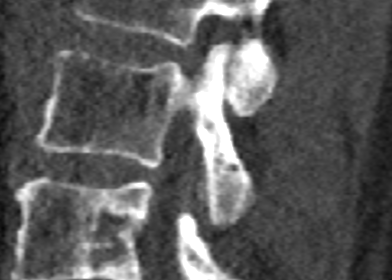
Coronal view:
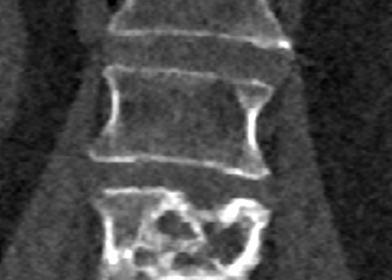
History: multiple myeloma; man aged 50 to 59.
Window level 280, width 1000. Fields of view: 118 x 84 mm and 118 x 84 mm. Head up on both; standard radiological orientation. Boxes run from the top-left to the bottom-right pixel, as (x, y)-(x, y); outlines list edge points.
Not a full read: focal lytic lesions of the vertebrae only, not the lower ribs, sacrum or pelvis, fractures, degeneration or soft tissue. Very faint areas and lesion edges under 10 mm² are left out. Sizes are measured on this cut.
Spine CT, one level in sagittal and coronal reformats, standard (polyenergetic) image; non-contrast, dual-layer spectral CT.
The pictures show the lumbar spine.
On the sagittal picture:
28 mm osteolytic lesion, outline (91, 75) (104, 76) (102, 89) (105, 91) (116, 89) (122, 93) (146, 89) (147, 100) (141, 112) (136, 108) (129, 112) (92, 112) (90, 114) (95, 124) (92, 132) (88, 138) (73, 143) (67, 139) (67, 128) (76, 113) (71, 107) (83, 96) (80, 86).
6 mm osteolytic lesion, at (132, 73)-(151, 86).
16 mm osteolytic lesion, at (91, 213)-(124, 264).
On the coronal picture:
- 19 mm osteolytic lesion, outline (124, 72) (134, 75) (137, 79) (135, 84) (127, 88) (128, 92) (174, 96) (174, 103) (167, 109) (172, 114) (124, 115) (119, 108) (126, 94) (116, 88).
- 14 mm osteolytic lesion, in 3 parts (size of the first), (203, 222)-(247, 263), (158, 212)-(189, 236) and (135, 250)-(153, 257).
- 7 mm osteolytic lesion, at (174, 252)-(197, 267).
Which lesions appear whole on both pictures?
Sagittal (67, 75)-(147, 143) matches coronal (116, 72)-(176, 115); AP 24 mm, transverse 18 mm, craniocaudal 20 mm.